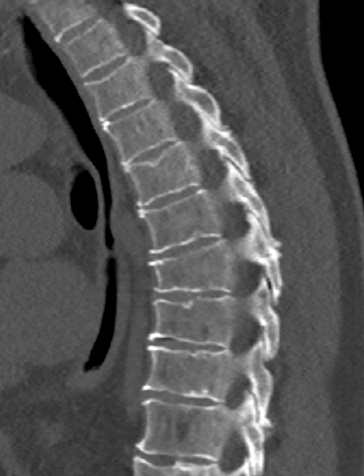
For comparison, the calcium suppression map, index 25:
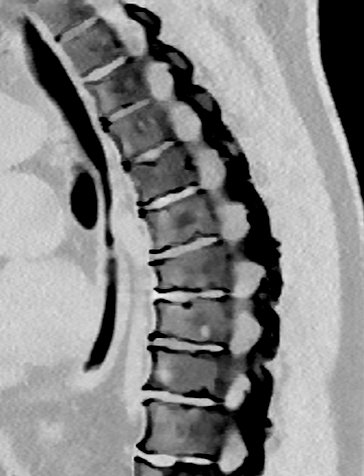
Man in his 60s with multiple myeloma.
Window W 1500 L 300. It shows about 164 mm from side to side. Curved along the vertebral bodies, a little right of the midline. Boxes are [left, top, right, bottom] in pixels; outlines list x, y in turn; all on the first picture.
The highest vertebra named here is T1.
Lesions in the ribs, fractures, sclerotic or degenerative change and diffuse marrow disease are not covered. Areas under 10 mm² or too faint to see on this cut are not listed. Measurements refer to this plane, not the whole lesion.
First image: sagittal CT reformat of the spine, standard (polyenergetic) image; unenhanced low-dose dual-energy scan.
The image shows T1 to T11.
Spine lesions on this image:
Focal lytic lesion, 4 mm, at [201, 326, 207, 335]. Focal lytic lesion, 8 mm, at [158, 360, 166, 376]. 10 mm focal lytic lesion, at [175, 420, 189, 441].
Summary: three focal lytic lesions. The largest measures 10 mm.